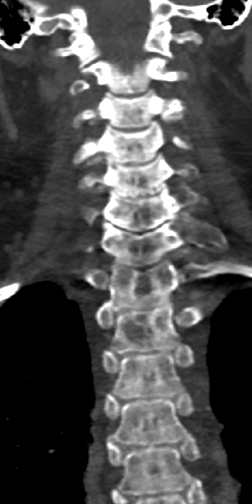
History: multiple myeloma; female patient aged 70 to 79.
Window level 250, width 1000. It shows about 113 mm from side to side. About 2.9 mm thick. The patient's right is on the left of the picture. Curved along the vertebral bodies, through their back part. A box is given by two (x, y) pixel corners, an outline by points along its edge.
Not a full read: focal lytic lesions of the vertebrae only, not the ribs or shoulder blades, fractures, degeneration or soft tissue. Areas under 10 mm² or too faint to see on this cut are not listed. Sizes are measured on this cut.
Coronal CT reformat of the spine, conventional image; low-dose, no contrast.
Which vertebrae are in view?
Vertebrae in view: C1 to T6.
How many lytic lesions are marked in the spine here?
One osteolytic lesion.
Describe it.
- Osteolytic lesion, 12 x 8 mm, at (124, 321)-(144, 344); attenuation near 70 HU.